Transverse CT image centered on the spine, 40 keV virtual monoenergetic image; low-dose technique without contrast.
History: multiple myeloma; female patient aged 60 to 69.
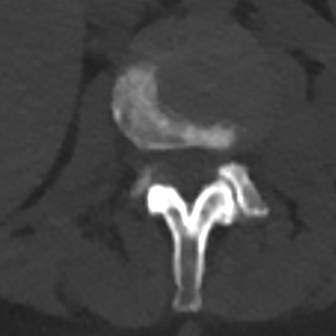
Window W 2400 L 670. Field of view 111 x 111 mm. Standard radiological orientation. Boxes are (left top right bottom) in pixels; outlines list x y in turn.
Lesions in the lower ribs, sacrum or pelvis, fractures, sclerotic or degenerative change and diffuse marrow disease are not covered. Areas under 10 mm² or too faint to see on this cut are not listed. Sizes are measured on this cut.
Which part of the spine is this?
Region: lumbar spine.
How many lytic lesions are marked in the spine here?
No lytic lesion was outlined on this cut.